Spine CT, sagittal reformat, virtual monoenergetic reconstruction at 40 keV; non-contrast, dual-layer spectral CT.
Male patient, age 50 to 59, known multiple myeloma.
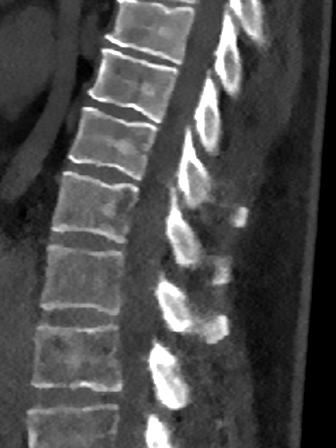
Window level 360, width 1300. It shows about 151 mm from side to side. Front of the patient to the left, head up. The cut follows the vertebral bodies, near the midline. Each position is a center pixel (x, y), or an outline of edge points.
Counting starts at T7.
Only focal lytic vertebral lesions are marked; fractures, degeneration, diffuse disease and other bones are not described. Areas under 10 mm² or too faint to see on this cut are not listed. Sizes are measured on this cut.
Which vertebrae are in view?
Levels shown: T7 to L2.
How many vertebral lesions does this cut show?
Two osteolytic lesions.
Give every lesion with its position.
- 6 x 4 mm osteolytic lesion, at center (134, 95).
- 5 x 3 mm osteolytic lesion, at center (57, 343).